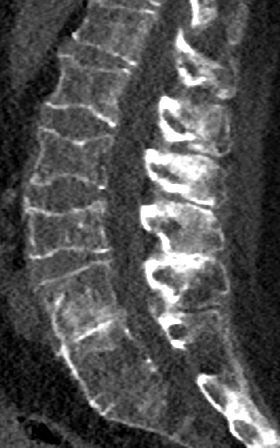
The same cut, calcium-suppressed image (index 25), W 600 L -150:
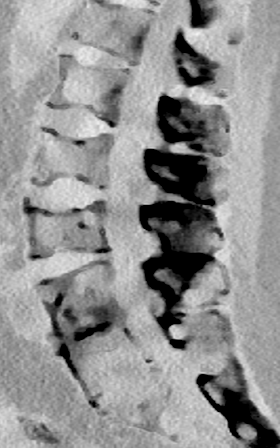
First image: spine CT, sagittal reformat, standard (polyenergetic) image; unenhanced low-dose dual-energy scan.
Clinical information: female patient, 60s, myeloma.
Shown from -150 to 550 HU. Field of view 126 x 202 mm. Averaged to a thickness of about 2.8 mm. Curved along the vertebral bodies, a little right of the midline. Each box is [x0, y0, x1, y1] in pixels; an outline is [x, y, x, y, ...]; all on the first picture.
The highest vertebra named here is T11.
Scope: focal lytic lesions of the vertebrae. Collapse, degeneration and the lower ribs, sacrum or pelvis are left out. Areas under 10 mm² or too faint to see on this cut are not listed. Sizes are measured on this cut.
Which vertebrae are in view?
The image shows T11 to L5.
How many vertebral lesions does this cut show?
Four lytic lesions.
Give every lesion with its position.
Lytic lesion, 14 x 9 mm, at [35, 216, 56, 244]; mean about 30 HU.
Lytic lesion, 15 x 10 mm, outline [96, 267, 100, 267, 105, 274, 103, 284, 106, 285, 107, 288, 104, 295, 90, 286, 89, 281, 83, 282, 78, 278, 78, 275, 82, 272, 90, 271]; mean about 60 HU.
Lytic lesion, 10 x 7 mm, at [207, 268, 223, 289]; mean about 0 HU.
Lytic lesion, 11 x 6 mm, at [122, 341, 138, 360]; mean about -10 HU.